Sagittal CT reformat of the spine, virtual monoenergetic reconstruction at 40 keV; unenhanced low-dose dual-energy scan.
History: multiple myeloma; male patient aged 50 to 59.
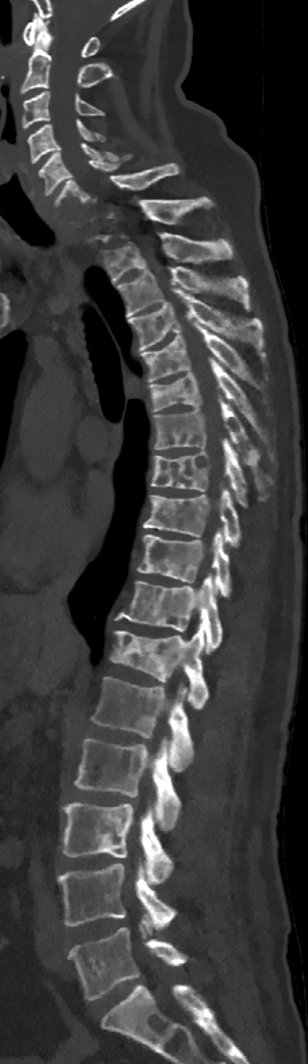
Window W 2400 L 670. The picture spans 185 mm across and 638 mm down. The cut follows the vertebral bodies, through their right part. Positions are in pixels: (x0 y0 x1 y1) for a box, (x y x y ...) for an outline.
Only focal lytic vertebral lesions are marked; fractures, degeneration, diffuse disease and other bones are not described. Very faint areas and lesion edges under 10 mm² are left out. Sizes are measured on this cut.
The image shows C1 to L5.
Spine lesions on this image:
- Focal osteolytic lesion, 6 mm, at (32 62 40 69).
- Focal osteolytic lesion, 6 mm, at (26 112 31 120).
- Focal osteolytic lesion, 30 mm, seen as 2 separate areas, of which the first was measured, outline (68 194 77 197 82 205 97 202 103 203 107 207 107 215 104 217 106 221 100 223 97 222 94 217 87 220 78 220 62 213 60 211 61 200 67 197) and (99 227 111 234).
- Focal osteolytic lesion, 14 mm, seen as 2 separate areas, of which the first was measured, (114 253 133 271) and (107 251 116 259).
- Focal osteolytic lesion, 6 mm, at (145 275 152 282).
- Focal osteolytic lesion, 12 mm, at (142 323 151 340).
- Focal osteolytic lesion, 10 mm, at (156 316 166 330).
- Focal osteolytic lesion, 16 mm, at (154 353 177 375).
- Focal osteolytic lesion, 5 mm, at (185 379 189 387).
- Focal osteolytic lesion, 6 mm, at (166 435 174 444).
- Focal osteolytic lesion, 6 mm, at (180 434 186 443).
- Focal osteolytic lesion, 7 mm, at (190 435 200 443).
- Focal osteolytic lesion, 18 mm, seen as 3 separate areas, of which the first was measured, (170 462 190 485), (157 476 167 484) and (161 461 166 469).
- Focal osteolytic lesion, 10 mm, at (185 460 192 475).
- Focal osteolytic lesion, 8 mm, at (195 456 207 467).
- Focal osteolytic lesion, 11 mm, seen as 2 separate areas, of which the first was measured, (156 509 169 524) and (178 520 182 528).
- Focal osteolytic lesion, 13 mm, at (151 542 168 561).
- Focal osteolytic lesion, 6 mm, at (167 616 176 624).
- Focal osteolytic lesion, 4 mm, at (180 619 185 625).
- Focal osteolytic lesion, 7 mm, at (123 636 130 646).
- Focal osteolytic lesion, 7 mm, at (132 654 140 662).
- Focal osteolytic lesion, 8 mm, at (158 643 167 653).
- Focal osteolytic lesion, 14 mm, at (89 764 101 784).
- Focal osteolytic lesion, 15 mm, at (115 750 130 771).
- Focal osteolytic lesion, 7 mm, at (113 833 119 844).